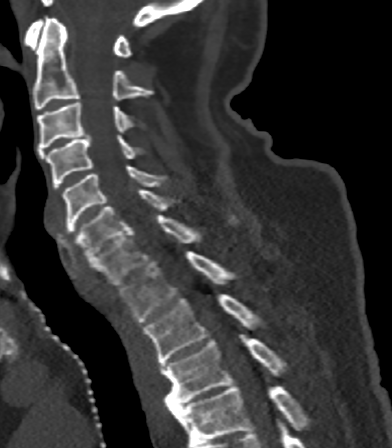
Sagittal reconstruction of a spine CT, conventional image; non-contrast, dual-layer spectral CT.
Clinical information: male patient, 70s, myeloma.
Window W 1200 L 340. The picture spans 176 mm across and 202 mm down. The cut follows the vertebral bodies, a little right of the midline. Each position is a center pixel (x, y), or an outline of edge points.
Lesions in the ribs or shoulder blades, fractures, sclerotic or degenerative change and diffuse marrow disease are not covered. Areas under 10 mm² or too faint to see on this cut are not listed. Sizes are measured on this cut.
Levels shown: C1 to T5.
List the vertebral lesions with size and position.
Focal lytic lesion, 8 by 5 mm, at center (58, 79). Focal lytic lesion, partly shown, at center (235, 444).
Total: two focal lytic lesions.